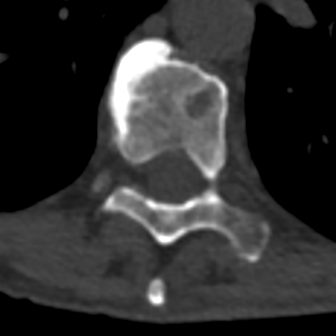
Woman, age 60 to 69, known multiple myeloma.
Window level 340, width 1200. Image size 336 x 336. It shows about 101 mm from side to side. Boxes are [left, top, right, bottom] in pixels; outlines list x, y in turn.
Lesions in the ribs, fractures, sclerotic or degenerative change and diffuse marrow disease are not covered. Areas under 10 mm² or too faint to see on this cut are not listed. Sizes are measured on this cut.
Axial CT of the spine, zoomed in, conventional reconstruction; low-dose, no contrast.
Thoracic spine.
The vertebra's cross-section is at [106, 38, 265, 258].
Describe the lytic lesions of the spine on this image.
9 x 5 mm osteolytic lesion, at [187, 90, 212, 115].
Total: one osteolytic lesion.